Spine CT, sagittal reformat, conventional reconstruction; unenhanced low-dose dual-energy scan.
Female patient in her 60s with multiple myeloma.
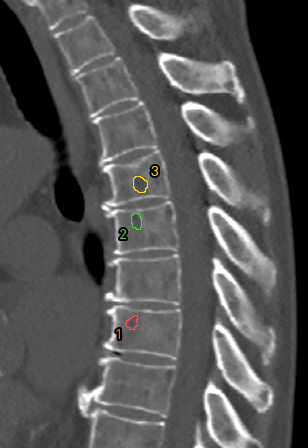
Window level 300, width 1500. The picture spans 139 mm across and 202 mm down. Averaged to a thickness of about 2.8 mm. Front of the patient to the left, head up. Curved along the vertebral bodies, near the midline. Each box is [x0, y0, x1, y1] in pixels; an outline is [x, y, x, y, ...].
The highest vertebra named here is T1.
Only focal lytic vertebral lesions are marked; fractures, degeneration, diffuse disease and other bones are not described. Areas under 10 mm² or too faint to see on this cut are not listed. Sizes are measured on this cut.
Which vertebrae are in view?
Vertebrae in view: T1 to T10.
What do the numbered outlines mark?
1. Focal lytic lesion, 0.6 x 0.4 cm, at [127, 316, 136, 328].
2. Focal lytic lesion, 0.7 x 0.4 cm, at [132, 214, 140, 228].
3. Focal lytic lesion, 0.7 x 0.6 cm, at [134, 177, 146, 191].